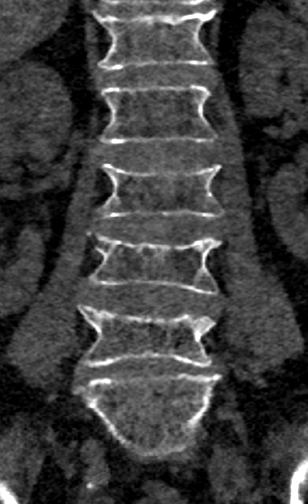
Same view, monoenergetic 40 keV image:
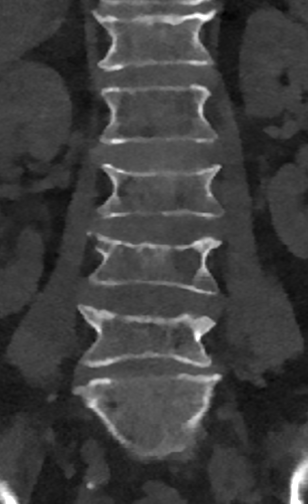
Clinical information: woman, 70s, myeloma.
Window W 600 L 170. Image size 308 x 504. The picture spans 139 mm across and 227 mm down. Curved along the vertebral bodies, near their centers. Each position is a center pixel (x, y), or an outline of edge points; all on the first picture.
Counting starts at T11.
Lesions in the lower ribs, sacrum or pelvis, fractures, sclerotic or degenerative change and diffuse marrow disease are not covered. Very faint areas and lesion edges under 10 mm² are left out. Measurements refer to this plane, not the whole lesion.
Top picture: spine CT, coronal reformat, conventional image; unenhanced low-dose dual-energy scan.
Levels shown: T11 to L5.
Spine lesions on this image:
Focal osteolytic lesion, 12 by 8 mm, at center (126, 189); attenuation near -10 HU. 6 by 5 mm focal osteolytic lesion, at center (181, 200). Focal osteolytic lesion, 16 by 13 mm, at center (185, 266); attenuation near 0 HU. Focal osteolytic lesion, 11 by 9 mm, at center (183, 336); attenuation near -10 HU.
Total: four focal osteolytic lesions. Largest: 16 by 13 mm.